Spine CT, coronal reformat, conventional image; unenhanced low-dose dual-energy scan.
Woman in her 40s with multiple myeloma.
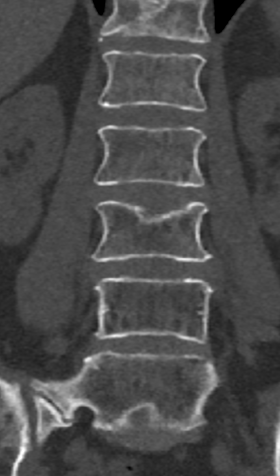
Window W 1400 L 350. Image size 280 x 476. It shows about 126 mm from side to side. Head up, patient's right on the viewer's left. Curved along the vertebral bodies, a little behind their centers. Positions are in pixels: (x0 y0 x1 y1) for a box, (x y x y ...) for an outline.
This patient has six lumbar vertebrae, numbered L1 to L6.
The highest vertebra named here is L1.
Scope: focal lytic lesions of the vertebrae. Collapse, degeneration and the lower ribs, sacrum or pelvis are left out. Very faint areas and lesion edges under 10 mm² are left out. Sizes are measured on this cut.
Vertebrae in view: L1 to L6.
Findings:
[{"label": "lytic lesion", "size": "0.5 x 0.4 cm", "location": "(161 222 171 231)"},
{"label": "lytic lesion", "size": "0.6 x 0.5 cm", "location": "(179 219 190 232)"},
{"label": "lytic lesion", "size": "0.8 x 0.3 cm", "location": "seen as 2 separate areas, of which the first was measured, (110 303 117 318) and (113 293 122 302)"}]